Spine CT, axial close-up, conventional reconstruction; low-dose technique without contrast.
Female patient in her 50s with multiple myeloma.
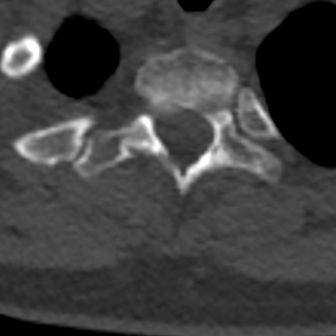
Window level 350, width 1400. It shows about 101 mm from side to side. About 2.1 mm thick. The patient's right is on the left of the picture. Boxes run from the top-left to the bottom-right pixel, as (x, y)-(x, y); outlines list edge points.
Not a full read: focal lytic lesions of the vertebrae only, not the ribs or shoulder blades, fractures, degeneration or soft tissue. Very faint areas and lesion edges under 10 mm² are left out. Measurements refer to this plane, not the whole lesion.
Thoracic spine.
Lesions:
Focal lytic lesion, 5 x 4 mm, at (178, 54)-(195, 68).
Total: one focal lytic lesion.